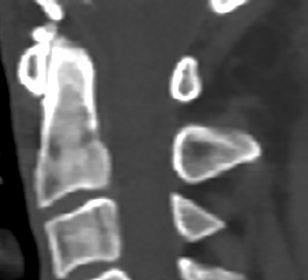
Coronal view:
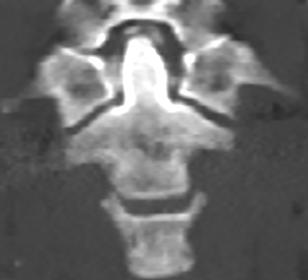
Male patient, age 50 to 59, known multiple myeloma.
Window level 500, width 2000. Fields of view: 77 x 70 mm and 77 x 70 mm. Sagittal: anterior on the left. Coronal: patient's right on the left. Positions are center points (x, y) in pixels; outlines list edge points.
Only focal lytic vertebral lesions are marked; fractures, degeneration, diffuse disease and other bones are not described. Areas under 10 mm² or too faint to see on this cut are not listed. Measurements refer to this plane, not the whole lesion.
Spine CT, one level in sagittal and coronal reformats, 40 keV virtual monoenergetic image; low-dose, no contrast.
Cervical spine.
Centered on C2. Also in view: C1, C3 and C4.
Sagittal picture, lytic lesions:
| Finding | Size | Location |
|---|---|---|
| focal lytic lesion | 5 x 3 mm | center (54, 149) |
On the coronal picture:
| Label | Size on this cut | Position |
|---|---|---|
| focal lytic lesion | 10 x 5 mm | center (152, 152) |
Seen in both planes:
The lesion at center (54, 149) (sagittal) is the one at center (152, 152) (coronal): 3 mm front to back, 9 mm side to side, 5 mm tall.